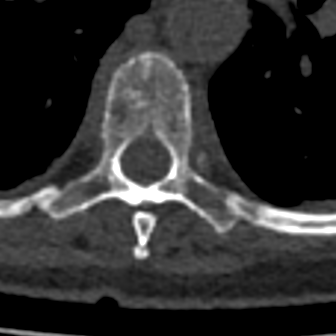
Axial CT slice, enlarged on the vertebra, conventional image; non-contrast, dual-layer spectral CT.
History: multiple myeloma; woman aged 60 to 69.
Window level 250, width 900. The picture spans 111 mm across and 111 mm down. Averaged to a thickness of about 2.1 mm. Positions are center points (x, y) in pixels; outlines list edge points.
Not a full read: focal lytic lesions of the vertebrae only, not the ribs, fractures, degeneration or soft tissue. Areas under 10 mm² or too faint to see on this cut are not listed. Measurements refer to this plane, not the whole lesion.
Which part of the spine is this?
The slice lies in the thoracic spine.
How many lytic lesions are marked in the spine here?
One focal lytic lesion.
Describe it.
- 7 mm focal lytic lesion, at center (119, 112).